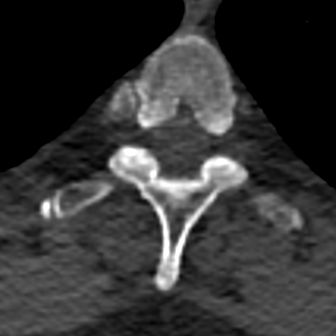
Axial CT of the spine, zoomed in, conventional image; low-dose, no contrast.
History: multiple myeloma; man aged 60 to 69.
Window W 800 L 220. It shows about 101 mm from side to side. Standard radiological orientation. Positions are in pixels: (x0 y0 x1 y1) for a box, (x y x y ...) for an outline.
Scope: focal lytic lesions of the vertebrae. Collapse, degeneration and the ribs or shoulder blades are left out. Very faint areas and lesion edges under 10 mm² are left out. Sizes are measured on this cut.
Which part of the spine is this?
Thoracic spine.
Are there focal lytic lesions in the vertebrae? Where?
No lytic lesion is recorded on this cut.